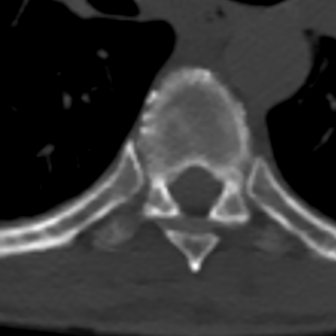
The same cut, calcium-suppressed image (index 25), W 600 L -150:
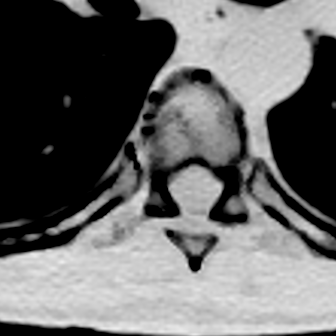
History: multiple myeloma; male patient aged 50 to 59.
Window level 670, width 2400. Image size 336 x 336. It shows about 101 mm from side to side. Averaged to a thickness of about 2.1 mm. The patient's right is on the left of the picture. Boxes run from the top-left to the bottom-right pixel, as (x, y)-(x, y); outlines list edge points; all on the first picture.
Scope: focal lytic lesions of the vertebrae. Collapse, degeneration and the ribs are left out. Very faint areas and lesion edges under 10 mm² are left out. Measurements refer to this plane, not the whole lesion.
Top picture: transverse CT image centered on the spine, virtual monoenergetic reconstruction at 40 keV; non-contrast, dual-layer spectral CT.
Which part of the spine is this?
Thoracic spine.
Vertebra: (98, 124)-(250, 241).
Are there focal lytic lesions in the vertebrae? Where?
No lytic lesion was outlined on this cut.